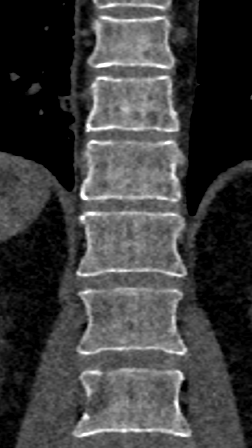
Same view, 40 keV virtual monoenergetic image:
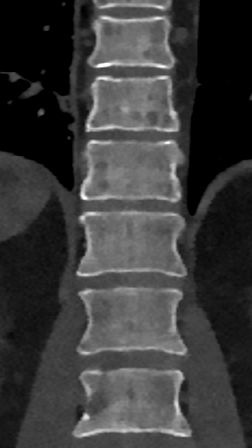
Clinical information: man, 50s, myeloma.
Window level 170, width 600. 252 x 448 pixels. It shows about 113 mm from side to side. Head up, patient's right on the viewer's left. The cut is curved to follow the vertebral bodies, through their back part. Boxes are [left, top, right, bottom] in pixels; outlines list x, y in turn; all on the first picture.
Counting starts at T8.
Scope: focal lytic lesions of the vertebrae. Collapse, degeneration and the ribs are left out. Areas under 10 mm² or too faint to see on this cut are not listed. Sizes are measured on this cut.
First image: coronal reconstruction of a spine CT, conventional image; low-dose, no contrast.
Vertebrae in view: T8 to L2.
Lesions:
- 6 x 5 mm focal osteolytic lesion, at [148, 112, 158, 124].
- 5 x 3 mm focal osteolytic lesion, at [96, 163, 106, 170].
- 12 x 8 mm focal osteolytic lesion, outline [97, 392, 102, 392, 104, 394, 104, 399, 108, 403, 101, 411, 94, 415, 90, 415, 87, 411, 87, 404, 91, 400, 92, 395]; attenuation near 40 HU.
- 4 x 3 mm focal osteolytic lesion, at [126, 390, 134, 397].